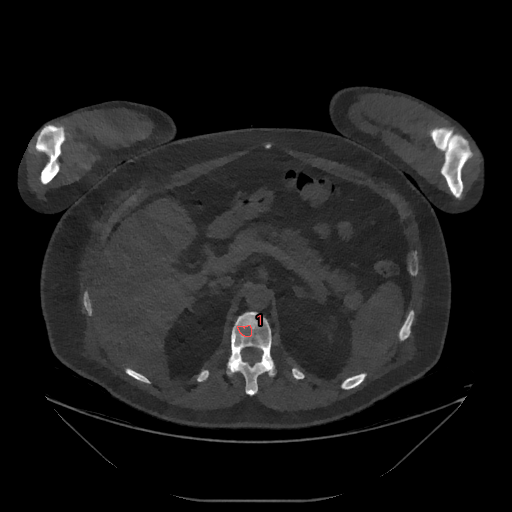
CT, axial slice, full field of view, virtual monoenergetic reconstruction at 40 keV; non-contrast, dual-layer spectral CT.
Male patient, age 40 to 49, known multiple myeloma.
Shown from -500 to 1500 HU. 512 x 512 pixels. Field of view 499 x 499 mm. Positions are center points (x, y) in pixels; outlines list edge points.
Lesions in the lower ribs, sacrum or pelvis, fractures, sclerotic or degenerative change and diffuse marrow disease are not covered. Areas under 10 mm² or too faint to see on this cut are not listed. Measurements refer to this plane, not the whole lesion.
The slice lies in the thoracic and lumbar spine.
Levels in the slice: T12 and L1.
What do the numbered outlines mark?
1. 14 x 10 mm focal osteolytic lesion, at center (244, 330).